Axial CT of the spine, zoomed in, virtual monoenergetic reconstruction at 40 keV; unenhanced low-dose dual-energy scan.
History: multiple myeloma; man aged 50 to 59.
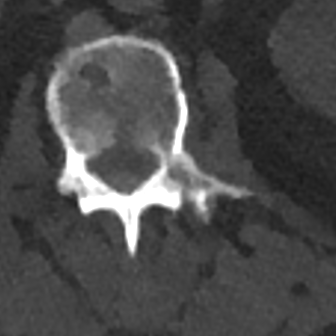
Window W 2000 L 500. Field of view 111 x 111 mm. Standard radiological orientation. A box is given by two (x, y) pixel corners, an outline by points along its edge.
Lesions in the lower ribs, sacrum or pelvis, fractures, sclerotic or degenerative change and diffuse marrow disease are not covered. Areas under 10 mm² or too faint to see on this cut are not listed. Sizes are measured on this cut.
Lumbar spine.
Level: L2.
L2 lies at (45, 36)-(244, 250).
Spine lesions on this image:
11 by 7 mm focal lytic lesion, at (78, 62)-(110, 88).
In all, one focal lytic lesion on this image.